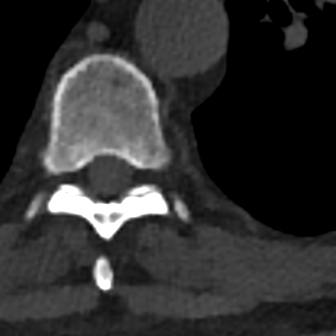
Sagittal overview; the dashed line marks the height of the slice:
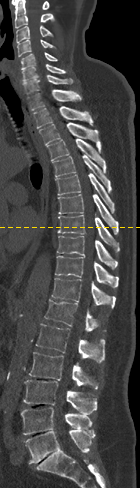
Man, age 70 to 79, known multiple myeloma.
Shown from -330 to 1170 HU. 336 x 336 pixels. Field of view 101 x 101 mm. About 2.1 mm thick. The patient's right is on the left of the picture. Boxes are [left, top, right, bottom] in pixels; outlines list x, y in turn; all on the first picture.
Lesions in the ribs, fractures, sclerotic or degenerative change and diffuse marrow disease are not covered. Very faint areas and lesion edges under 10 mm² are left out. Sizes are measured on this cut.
Top picture: axial CT slice, enlarged on the vertebra, monoenergetic 40 keV image; low-dose technique without contrast.
The slice cuts parts of T7 and T8.
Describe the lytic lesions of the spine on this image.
No focal lytic lesion is marked on this image.